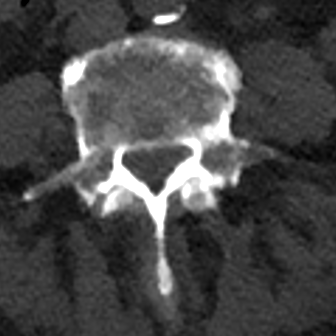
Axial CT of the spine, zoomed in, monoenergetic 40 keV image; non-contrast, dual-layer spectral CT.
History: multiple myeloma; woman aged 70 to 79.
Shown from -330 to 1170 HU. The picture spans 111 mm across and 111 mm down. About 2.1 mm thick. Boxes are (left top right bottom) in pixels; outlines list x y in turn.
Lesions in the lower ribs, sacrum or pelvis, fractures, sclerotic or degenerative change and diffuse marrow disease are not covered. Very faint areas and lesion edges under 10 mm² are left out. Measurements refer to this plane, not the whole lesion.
Region: lumbar spine.
The slice cuts parts of L3 and L4.
Spine lesions on this image:
| Label | Size on this cut | Position |
|---|---|---|
| focal osteolytic lesion | 8 mm | (139 118 163 139) |